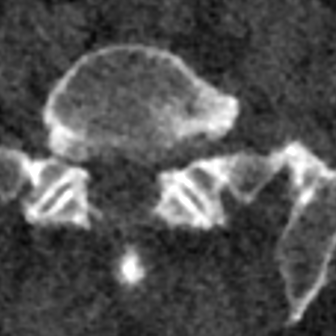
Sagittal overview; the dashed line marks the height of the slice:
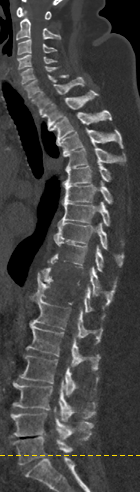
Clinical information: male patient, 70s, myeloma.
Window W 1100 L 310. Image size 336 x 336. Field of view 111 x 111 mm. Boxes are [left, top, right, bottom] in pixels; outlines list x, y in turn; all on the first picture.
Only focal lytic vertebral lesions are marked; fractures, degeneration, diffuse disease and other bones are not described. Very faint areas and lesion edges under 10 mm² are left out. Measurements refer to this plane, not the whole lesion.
Top picture: axial CT slice, enlarged on the vertebra, conventional image; low-dose technique without contrast.
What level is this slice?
This is L5.
Vertebra: [40, 43, 237, 282].
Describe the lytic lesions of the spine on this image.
No lytic lesion is recorded on this cut.